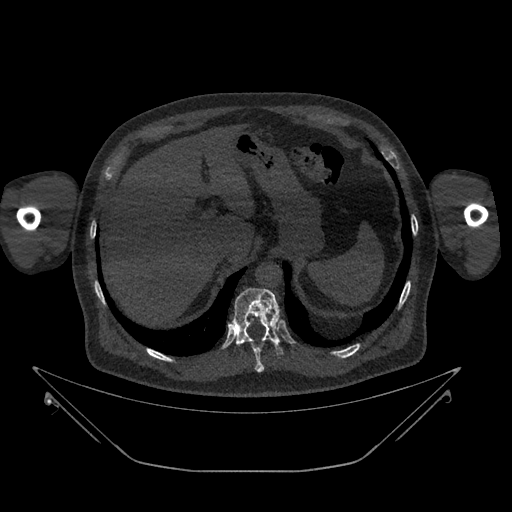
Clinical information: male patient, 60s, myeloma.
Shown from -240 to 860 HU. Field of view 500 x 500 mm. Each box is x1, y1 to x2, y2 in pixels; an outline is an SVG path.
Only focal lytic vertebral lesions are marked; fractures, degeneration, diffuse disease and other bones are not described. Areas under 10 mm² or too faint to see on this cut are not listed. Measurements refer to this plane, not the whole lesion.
Axial CT slice of the trunk, conventional reconstruction; low-dose technique without contrast.
Thoracic spine.
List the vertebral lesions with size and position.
0.7 x 0.6 cm focal lytic lesion, at x1=242 y1=295 x2=247 y2=301. 0.9 x 0.8 cm focal lytic lesion, seen as 3 separate areas, of which the first was measured, x1=262 y1=292 x2=270 y2=299, x1=247 y1=316 x2=256 y2=321 and x1=267 y1=314 x2=271 y2=320; about 80 HU inside. Focal lytic lesion, 0.5 x 0.4 cm, at x1=255 y1=307 x2=259 y2=310. Focal lytic lesion, 1.0 x 0.4 cm, at x1=269 y1=328 x2=273 y2=337.
Total: four focal lytic lesions.